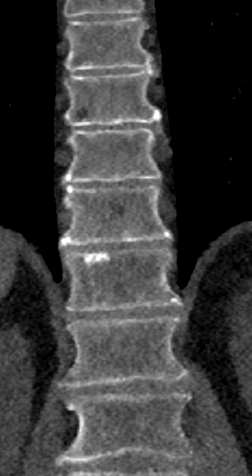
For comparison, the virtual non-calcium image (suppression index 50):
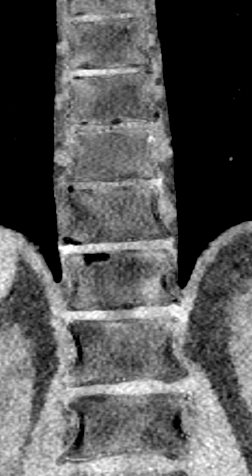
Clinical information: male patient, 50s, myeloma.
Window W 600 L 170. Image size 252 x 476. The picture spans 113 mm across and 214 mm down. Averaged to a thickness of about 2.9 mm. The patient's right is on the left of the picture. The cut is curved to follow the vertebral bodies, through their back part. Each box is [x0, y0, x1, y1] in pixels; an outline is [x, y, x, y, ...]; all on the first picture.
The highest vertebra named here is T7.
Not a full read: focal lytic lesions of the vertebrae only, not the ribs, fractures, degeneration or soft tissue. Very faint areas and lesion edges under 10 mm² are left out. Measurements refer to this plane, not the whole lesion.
First image: coronal CT reformat of the spine, virtual monoenergetic reconstruction at 80 keV; unenhanced low-dose dual-energy scan.
The image shows T7 to L3.
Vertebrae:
T7: [64, 0, 144, 16]; T8: [64, 18, 150, 70]; T9: [64, 71, 159, 125]; T10: [64, 129, 159, 181]; T11: [60, 185, 170, 244]; T12: [64, 249, 180, 310]; L1: [60, 316, 187, 386]; L2: [58, 393, 191, 461]; L3: [70, 472, 187, 475]
Spine lesions on this image:
| Finding | Size | Location |
|---|---|---|
| osteolytic lesion | 14 x 7 mm | [70, 82, 96, 105] |
| osteolytic lesion | 6 x 5 mm | [75, 107, 87, 118] |